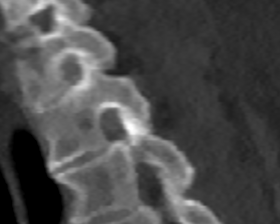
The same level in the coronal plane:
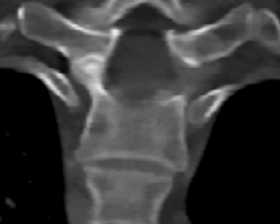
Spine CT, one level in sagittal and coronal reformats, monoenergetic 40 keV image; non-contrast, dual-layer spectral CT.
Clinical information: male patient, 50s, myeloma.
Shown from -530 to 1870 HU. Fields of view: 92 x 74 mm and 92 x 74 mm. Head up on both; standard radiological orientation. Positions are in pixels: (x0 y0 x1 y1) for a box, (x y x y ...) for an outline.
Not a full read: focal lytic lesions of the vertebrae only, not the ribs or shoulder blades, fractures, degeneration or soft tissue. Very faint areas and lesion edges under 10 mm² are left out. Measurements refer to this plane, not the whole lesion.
Cervical and thoracic spine.
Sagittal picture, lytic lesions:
Focal osteolytic lesion, 4 by 3 mm, at (26 47 39 57). Focal osteolytic lesion, 9 by 6 mm, at (73 108 92 134). 9 by 5 mm focal osteolytic lesion, at (94 169 110 194).
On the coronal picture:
8 by 5 mm focal osteolytic lesion, at (90 114 107 138).
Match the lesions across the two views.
Sagittal (73 108 92 134) matches coronal (90 114 107 138); AP 6 mm, transverse 6 mm, craniocaudal 9 mm.